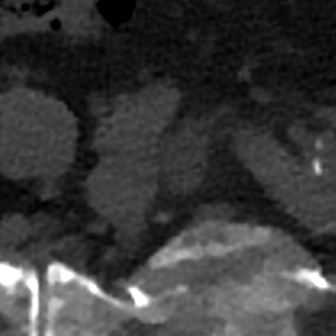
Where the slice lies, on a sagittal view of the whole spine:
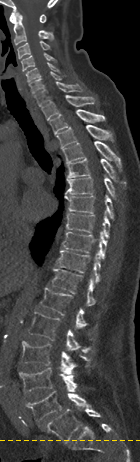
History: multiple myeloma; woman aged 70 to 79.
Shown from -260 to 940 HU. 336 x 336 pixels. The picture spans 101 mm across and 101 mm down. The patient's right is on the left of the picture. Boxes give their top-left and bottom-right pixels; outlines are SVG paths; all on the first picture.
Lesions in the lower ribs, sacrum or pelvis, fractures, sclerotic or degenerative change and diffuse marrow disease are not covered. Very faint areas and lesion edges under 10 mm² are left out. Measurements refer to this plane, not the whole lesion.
First image: axial CT slice, enlarged on the vertebra, monoenergetic 40 keV image; low-dose, no contrast.
Level: L5.
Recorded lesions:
No lytic lesion is recorded on this cut.